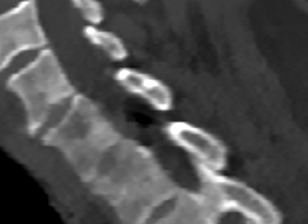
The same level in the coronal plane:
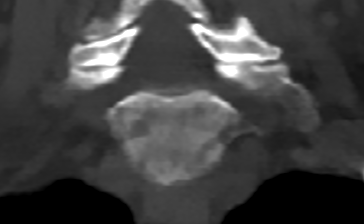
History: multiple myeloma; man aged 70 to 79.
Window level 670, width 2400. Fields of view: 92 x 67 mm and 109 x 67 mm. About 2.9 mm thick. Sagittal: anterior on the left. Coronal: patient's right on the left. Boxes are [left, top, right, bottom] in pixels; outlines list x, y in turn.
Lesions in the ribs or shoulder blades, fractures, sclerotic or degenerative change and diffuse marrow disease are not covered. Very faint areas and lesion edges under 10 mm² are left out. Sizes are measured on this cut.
Spine CT, one level in sagittal and coronal reformats, monoenergetic 40 keV image; low-dose, no contrast.
Region: cervical and thoracic spine.
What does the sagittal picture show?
Lytic lesion, 0.7 x 0.6 cm, at [67, 116, 86, 137].
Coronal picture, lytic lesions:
1.0 x 0.5 cm lytic lesion, at [127, 113, 149, 139].
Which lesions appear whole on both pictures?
Sagittal [67, 116, 86, 137] matches coronal [127, 113, 149, 139].